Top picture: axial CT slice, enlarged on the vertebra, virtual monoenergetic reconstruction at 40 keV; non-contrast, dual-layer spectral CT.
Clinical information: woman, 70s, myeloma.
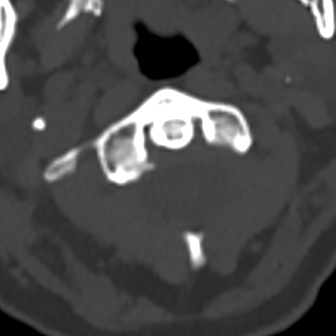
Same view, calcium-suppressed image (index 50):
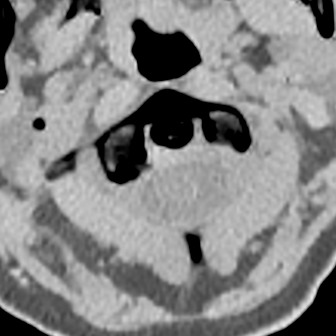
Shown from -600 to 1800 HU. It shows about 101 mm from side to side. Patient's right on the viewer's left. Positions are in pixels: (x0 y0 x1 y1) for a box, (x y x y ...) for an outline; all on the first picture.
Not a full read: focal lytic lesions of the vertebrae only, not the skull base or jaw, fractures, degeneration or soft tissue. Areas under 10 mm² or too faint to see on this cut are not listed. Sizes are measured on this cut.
Levels in the slice: C1 and C2.
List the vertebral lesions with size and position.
No focal lytic lesion is marked on this image.